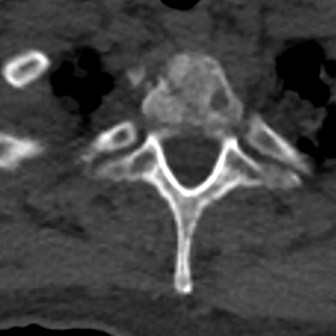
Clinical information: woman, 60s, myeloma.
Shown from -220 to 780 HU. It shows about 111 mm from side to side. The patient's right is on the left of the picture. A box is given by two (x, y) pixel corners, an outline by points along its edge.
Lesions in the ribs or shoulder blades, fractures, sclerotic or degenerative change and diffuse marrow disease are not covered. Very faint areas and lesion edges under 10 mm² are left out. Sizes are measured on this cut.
Transverse CT image centered on the spine, conventional reconstruction; low-dose, no contrast.
The slice lies in the thoracic spine.
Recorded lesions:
Osteolytic lesion, 7 mm, at (210, 90)-(227, 110).
Summary: one osteolytic lesion.